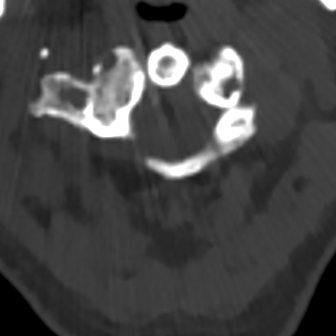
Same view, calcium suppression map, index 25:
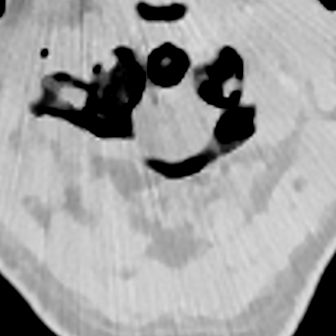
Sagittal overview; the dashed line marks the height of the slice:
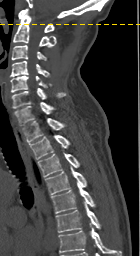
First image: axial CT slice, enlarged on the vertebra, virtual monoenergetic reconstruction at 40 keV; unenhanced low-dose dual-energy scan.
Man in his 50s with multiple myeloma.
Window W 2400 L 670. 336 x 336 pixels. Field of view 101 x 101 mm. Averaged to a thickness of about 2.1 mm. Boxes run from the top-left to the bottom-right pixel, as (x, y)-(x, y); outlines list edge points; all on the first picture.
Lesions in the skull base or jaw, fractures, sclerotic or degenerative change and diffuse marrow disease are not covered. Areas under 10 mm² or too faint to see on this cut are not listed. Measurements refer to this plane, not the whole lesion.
The slice cuts parts of C1 and C2.
The vertebra's cross-section is at (31, 46)-(255, 178).
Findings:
No lytic lesion is recorded on this cut.